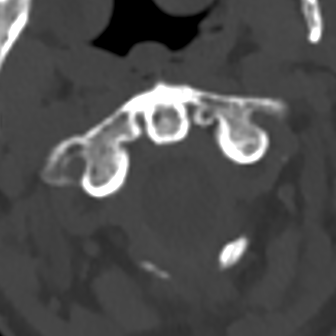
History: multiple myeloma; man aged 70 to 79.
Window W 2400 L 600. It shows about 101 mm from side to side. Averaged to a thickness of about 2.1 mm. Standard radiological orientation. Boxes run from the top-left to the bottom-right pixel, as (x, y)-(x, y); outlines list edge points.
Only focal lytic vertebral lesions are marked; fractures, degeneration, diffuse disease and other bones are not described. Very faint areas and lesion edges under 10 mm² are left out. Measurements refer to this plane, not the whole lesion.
Transverse CT image centered on the spine, virtual monoenergetic reconstruction at 40 keV; low-dose technique without contrast.
The slice cuts parts of C1 and C2.
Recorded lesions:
No lytic lesion was outlined on this cut.